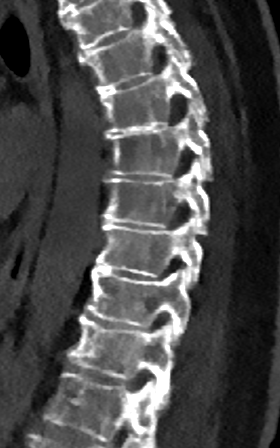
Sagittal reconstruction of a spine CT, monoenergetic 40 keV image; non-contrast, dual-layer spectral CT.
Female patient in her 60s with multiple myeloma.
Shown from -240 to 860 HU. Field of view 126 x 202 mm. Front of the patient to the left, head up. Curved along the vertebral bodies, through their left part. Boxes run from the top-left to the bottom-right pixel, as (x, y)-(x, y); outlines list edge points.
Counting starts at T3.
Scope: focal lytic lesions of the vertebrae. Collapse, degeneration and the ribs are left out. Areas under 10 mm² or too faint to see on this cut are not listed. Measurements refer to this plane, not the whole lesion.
The image shows T3 to L1.
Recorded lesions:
| Finding | Size | Location |
|---|---|---|
| osteolytic lesion | 20 x 12 mm | outline (105, 1) (109, 2) (107, 6) (116, 12) (116, 16) (107, 9) (105, 16) (102, 18) (104, 31) (96, 34) (89, 41) (88, 35) (82, 25) (82, 14) (93, 15) (93, 11) (101, 5) (101, 2) |
| osteolytic lesion | 13 x 8 mm | (119, 139)-(137, 167) |
| osteolytic lesion | 12 x 7 mm | (151, 139)-(176, 153) |
| osteolytic lesion | 9 x 7 mm | (151, 242)-(165, 260) |
| osteolytic lesion | 8 x 4 mm | (101, 283)-(117, 295) |
| osteolytic lesion | 8 x 6 mm | (144, 297)-(159, 312) |